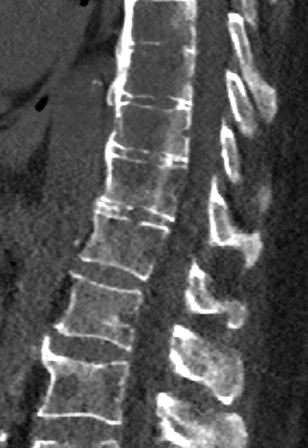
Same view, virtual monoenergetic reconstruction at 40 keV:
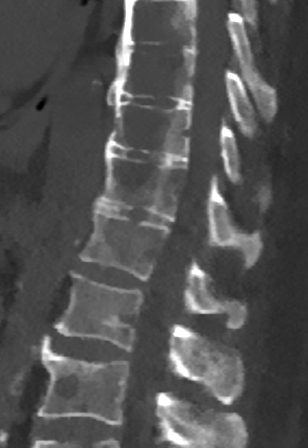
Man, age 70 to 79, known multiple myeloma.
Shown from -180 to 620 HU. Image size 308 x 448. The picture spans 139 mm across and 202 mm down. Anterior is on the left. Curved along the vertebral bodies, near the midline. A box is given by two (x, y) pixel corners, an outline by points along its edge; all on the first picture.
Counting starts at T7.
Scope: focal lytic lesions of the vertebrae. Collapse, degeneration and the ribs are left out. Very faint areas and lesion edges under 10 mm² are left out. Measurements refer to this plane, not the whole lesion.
First image: spine CT, sagittal reformat, conventional image; unenhanced low-dose dual-energy scan.
Levels shown: T7 to L3.
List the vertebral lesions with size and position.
- 27 by 20 mm focal lytic lesion, outline (140, 1) (158, 1) (165, 4) (161, 8) (167, 14) (169, 24) (176, 31) (176, 35) (182, 38) (180, 44) (165, 44) (153, 40) (142, 41) (141, 44) (135, 43) (133, 35) (135, 12) (133, 9) (135, 4).
- 29 by 21 mm focal lytic lesion, outline (138, 51) (147, 54) (182, 55) (182, 65) (176, 70) (173, 81) (173, 95) (158, 98) (152, 94) (131, 92) (131, 86) (127, 82) (129, 70) (133, 62) (132, 55).
- 24 by 19 mm focal lytic lesion, outline (127, 106) (158, 110) (165, 114) (169, 124) (165, 127) (163, 141) (157, 150) (135, 148) (123, 138) (125, 130) (122, 115).
- 20 by 13 mm focal lytic lesion, at (114, 162)-(156, 191).
- 12 by 9 mm focal lytic lesion, at (166, 170)-(186, 195).
- 12 by 10 mm focal lytic lesion, at (55, 376)-(78, 399).
- 6 by 2 mm focal lytic lesion, at (75, 406)-(87, 411).